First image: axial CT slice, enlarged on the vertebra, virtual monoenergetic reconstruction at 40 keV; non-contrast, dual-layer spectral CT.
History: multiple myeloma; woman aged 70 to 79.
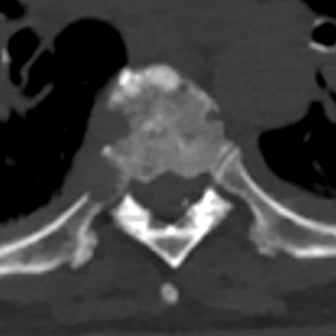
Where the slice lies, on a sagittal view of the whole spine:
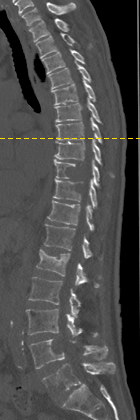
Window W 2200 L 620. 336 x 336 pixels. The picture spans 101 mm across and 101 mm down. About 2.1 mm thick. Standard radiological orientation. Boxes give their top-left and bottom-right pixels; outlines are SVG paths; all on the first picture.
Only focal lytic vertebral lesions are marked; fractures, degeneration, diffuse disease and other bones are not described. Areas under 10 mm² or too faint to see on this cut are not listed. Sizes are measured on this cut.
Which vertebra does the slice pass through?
Levels in the slice: T7 and T8.
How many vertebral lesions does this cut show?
One lytic lesion.
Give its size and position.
- Lytic lesion, 10 mm, at x1=110 y1=111 x2=130 y2=142.